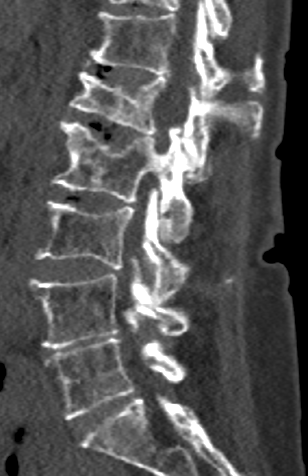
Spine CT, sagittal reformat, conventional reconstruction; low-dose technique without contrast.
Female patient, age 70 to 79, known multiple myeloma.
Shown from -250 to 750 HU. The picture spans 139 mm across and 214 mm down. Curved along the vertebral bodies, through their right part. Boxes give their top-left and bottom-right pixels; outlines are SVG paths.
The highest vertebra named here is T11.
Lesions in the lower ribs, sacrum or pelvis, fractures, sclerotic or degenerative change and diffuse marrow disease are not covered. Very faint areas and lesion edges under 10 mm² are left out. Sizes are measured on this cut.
The image shows T11 to L5.
Findings:
16 x 8 mm focal osteolytic lesion, in 2 parts (size of the first), x1=115 y1=23 x2=133 y2=57 and x1=140 y1=29 x2=148 y2=40.
8 x 4 mm focal osteolytic lesion, at x1=133 y1=48 x2=147 y2=58.
8 x 6 mm focal osteolytic lesion, at x1=100 y1=91 x2=114 y2=104.
25 x 18 mm focal osteolytic lesion, in 2 parts (size of the first), outline M96 150L99 151L100 157L105 158V162H113L123 158L135 150L142 154L145 163L138 169L135 175L127 179V186L124 190H121L117 184L113 185L110 178H102L108 172V169L105 165L100 164V159L91 157V154Z and x1=78 y1=165 x2=92 y2=185.
20 x 15 mm focal osteolytic lesion, in 2 parts (size of the first), outline M64 214L74 216L68 222L72 224L75 221H78L86 226L90 234L83 232L78 239L79 242L77 246H75L74 239L76 235L72 230L66 237V242L61 249L62 253L59 254L51 250L54 246L52 240L59 228L61 216Z and x1=95 y1=246 x2=103 y2=253.
18 x 13 mm focal osteolytic lesion, in 3 parts (size of the first), x1=50 y1=287 x2=79 y2=325, outline M103 287H107L112 293L110 296V309L107 317L104 316L105 314L100 308V305L93 301L89 295L92 290H101Z and x1=80 y1=308 x2=94 y2=329.
11 x 8 mm focal osteolytic lesion, in 2 parts (size of the first), x1=69 y1=382 x2=86 y2=404 and x1=60 y1=359 x2=79 y2=379.
9 x 4 mm focal osteolytic lesion, at x1=85 y1=353 x2=93 y2=370.
6 x 4 mm focal osteolytic lesion, at x1=104 y1=347 x2=112 y2=359.